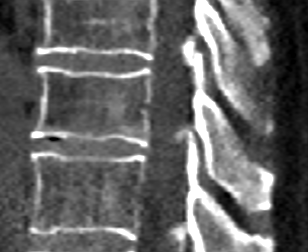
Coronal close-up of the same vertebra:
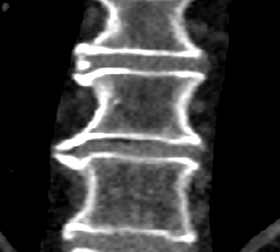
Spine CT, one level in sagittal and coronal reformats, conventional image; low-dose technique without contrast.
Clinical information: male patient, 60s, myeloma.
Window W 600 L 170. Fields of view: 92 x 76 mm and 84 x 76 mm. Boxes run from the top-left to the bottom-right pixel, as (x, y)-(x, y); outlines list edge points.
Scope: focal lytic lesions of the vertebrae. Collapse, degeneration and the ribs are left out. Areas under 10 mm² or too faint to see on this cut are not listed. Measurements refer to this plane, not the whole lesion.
Thoracic spine.
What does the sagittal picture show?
Focal lytic lesion, partly shown, in 2 parts, (134, 0)-(149, 19) and (134, 26)-(149, 41). Focal lytic lesion, 16 x 9 mm, at (47, 74)-(78, 125); about 10 HU inside.
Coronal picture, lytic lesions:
Focal lytic lesion, 18 x 15 mm, at (117, 76)-(170, 127); about 20 HU inside. Focal lytic lesion, 8 x 6 mm, outline (154, 200) (160, 200) (168, 210) (167, 219) (159, 227) (155, 226) (157, 213) (145, 205).
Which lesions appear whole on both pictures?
Sagittal (47, 74)-(78, 125) matches coronal (117, 76)-(170, 127); AP 9 mm, transverse 16 mm, craniocaudal 15 mm.